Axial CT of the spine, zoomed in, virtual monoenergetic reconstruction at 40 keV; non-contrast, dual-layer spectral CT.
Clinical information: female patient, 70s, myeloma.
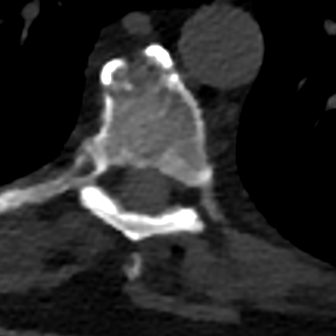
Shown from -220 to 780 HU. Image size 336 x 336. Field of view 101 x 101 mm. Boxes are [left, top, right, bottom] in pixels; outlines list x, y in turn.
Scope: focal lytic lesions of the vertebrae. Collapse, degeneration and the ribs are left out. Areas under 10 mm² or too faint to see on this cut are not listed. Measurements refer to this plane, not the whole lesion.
The slice lies in the thoracic spine.
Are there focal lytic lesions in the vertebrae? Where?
- Focal osteolytic lesion, 11 x 6 mm, seen as 2 separate areas, of which the first was measured, outline [149, 65, 158, 69, 158, 79, 148, 83, 145, 92, 135, 97, 134, 93, 139, 88, 134, 84, 133, 78, 145, 77] and outline [161, 87, 166, 87, 170, 93, 178, 93, 185, 103, 177, 110, 176, 120, 173, 120, 169, 113, 171, 97, 166, 96, 160, 100, 157, 95].